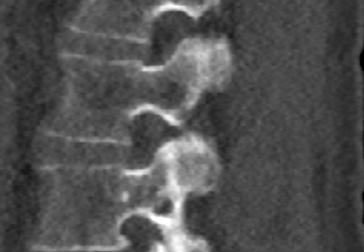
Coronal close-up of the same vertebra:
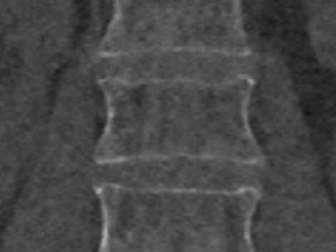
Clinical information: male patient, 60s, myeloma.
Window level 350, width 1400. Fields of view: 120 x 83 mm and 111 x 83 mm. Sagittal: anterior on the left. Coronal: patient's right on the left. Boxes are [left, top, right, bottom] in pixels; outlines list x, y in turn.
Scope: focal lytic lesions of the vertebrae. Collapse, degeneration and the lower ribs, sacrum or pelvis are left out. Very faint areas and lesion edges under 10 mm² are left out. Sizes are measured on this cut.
Spine CT, one level in sagittal and coronal reformats, standard (polyenergetic) image; non-contrast, dual-layer spectral CT.
Region: lumbar spine.
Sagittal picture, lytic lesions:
| Label | Size on this cut | Position |
|---|---|---|
| lytic lesion | 14 mm | outline [93, 93, 114, 94, 109, 99, 112, 102, 107, 104, 116, 110, 112, 125, 88, 124, 88, 121, 98, 120, 100, 113, 93, 111, 88, 102, 81, 97, 90, 96] |
| lytic lesion | 15 mm | outline [98, 184, 100, 185, 97, 190, 108, 201, 96, 208, 100, 212, 98, 217, 89, 218, 85, 224, 81, 225, 79, 224, 81, 216, 76, 208, 87, 206, 91, 191, 83, 187] |
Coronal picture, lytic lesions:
| Label | Size on this cut | Position |
|---|---|---|
| lytic lesion | 8 mm | outline [126, 137, 139, 140, 139, 150, 136, 153, 130, 155, 119, 153, 121, 145, 118, 140] |
| lytic lesion | 8 mm | [130, 85, 145, 107] |
| lytic lesion | 14 mm | in 2 parts (size of the first), outline [207, 96, 215, 96, 217, 99, 229, 96, 232, 103, 216, 104, 214, 107, 218, 112, 239, 112, 240, 116, 237, 118, 208, 116, 208, 111, 201, 102, 202, 98] and [216, 125, 235, 138] |
| lytic lesion | 14 mm | outline [122, 198, 131, 200, 134, 214, 129, 220, 133, 224, 122, 228, 126, 231, 125, 235, 111, 236, 120, 229, 116, 223, 116, 213] |
| lytic lesion | partly shown | outline [226, 205, 237, 205, 243, 220, 238, 224, 241, 238, 235, 248, 237, 251, 228, 249, 232, 238, 223, 233, 227, 225, 224, 220] |
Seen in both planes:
Sagittal [81, 93, 116, 126] matches coronal [118, 137, 139, 155]; AP 12 mm, transverse 7 mm, craniocaudal 11 mm.
Sagittal [76, 184, 108, 225] matches coronal [111, 198, 134, 237]; AP 11 mm, transverse 8 mm, craniocaudal 14 mm.